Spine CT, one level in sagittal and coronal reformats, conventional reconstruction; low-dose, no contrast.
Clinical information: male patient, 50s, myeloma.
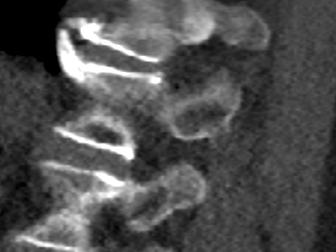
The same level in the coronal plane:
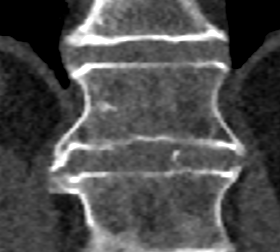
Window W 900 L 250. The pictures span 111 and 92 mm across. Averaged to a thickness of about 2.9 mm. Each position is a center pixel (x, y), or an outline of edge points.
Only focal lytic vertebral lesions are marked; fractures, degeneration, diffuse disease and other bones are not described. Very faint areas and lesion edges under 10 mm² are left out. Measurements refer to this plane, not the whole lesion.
The pictures show the thoracic and lumbar spine.
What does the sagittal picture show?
1.0 x 0.5 cm osteolytic lesion, outline (94, 127) (115, 133) (119, 142) (111, 144) (97, 141) (93, 136).
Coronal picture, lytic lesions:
0.5 x 0.3 cm osteolytic lesion, at center (83, 135).
0.6 x 0.4 cm osteolytic lesion, at center (115, 91).
0.9 x 0.6 cm osteolytic lesion, in 2 parts (size of the first), outline (202, 117) (208, 122) (208, 133) (197, 136) (189, 131) (188, 128) (191, 125) (189, 123) (186, 126) (184, 119) (198, 120) and center (186, 105).
1.0 x 0.5 cm osteolytic lesion, outline (109, 205) (119, 213) (125, 224) (125, 228) (117, 233) (112, 231) (108, 225) (110, 221) (116, 219) (115, 216) (105, 211).
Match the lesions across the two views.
The lesion at center (106, 135) (sagittal) is the one at center (83, 135) (coronal): 9 mm front to back, 3 mm side to side, 6 mm tall.